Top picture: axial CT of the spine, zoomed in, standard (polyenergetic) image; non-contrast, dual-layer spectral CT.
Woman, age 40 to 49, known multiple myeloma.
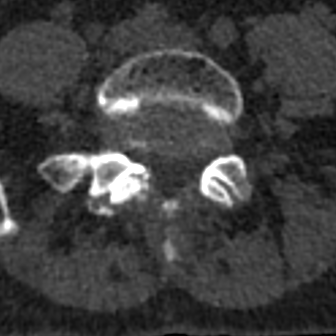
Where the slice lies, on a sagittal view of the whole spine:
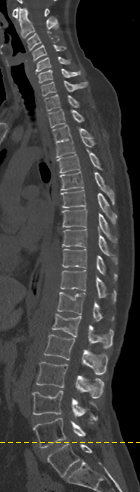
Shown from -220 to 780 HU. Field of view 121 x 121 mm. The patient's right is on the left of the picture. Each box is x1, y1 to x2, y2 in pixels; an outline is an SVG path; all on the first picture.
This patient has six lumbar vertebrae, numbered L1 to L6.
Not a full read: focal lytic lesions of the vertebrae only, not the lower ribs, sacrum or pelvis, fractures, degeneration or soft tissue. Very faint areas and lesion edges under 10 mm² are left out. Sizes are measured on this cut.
Levels in the slice: L5 and L6.
Findings:
7 x 5 mm focal lytic lesion, at x1=186 y1=58 x2=204 y2=73.
In all, one focal lytic lesion on this image.